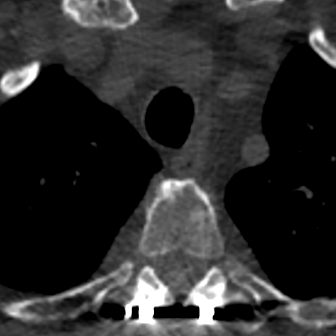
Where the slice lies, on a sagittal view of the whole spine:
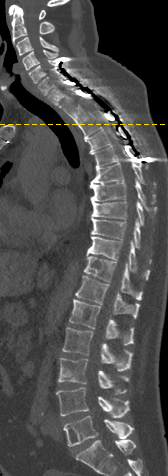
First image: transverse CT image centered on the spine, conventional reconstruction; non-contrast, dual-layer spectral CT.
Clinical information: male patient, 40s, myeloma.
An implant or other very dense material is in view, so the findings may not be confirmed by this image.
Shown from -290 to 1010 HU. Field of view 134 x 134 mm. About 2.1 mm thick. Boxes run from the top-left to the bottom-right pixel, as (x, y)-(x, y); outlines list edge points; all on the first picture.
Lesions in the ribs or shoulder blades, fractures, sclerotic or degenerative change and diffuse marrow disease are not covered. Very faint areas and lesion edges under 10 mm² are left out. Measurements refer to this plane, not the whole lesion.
The slice cuts parts of T2, T3 and T4.
Recorded lesions:
No lytic lesion is recorded on this cut.